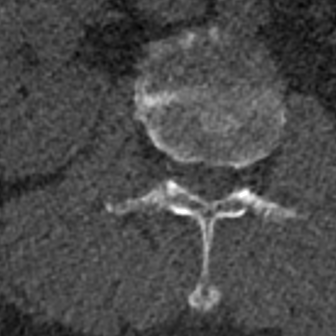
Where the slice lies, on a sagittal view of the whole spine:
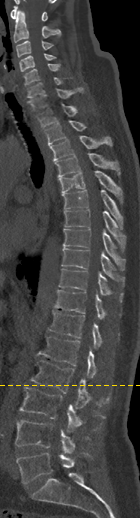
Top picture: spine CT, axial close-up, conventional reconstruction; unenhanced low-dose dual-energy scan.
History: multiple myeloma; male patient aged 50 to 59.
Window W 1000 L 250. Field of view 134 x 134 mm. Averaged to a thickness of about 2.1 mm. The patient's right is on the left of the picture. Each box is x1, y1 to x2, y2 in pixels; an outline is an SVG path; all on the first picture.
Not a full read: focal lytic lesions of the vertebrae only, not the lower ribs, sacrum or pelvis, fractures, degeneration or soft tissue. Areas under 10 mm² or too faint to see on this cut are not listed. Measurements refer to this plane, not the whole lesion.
This is L2.
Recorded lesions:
No lytic lesion is recorded on this cut.